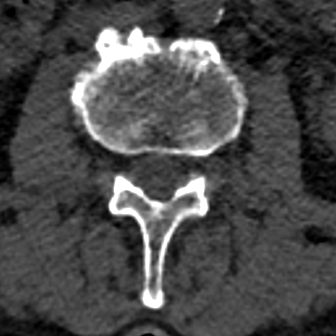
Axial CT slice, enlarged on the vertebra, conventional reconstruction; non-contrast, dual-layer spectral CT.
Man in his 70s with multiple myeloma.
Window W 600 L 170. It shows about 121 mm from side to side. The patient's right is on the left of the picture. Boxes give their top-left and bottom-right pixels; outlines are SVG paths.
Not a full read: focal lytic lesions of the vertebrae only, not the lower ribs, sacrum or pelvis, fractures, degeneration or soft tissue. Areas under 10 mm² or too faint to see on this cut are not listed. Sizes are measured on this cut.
Lumbar spine.
The slice passes through L3.
Recorded lesions:
11 x 6 mm focal lytic lesion, at x1=149 y1=127 x2=176 y2=147; attenuation near 0 HU.
In all, one focal lytic lesion on this image.